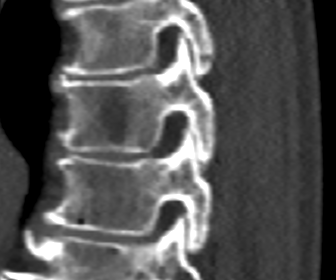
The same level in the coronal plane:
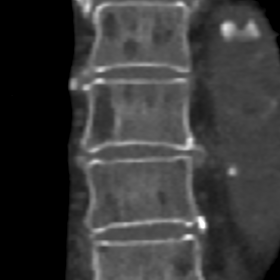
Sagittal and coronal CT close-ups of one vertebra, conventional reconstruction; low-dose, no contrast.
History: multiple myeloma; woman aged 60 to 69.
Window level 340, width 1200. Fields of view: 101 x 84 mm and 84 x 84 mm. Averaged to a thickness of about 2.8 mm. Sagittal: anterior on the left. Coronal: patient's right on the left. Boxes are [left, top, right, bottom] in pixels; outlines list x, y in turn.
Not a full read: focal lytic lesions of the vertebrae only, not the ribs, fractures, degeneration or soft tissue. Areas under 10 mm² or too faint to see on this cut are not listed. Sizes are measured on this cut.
Thoracic spine.
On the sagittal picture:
- Osteolytic lesion, 18 x 8 mm, at [100, 86, 127, 143].
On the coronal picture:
Osteolytic lesion, 7 x 4 mm, at [105, 14, 117, 37].
Osteolytic lesion, 5 x 3 mm, at [124, 40, 135, 57].
Osteolytic lesion, 8 x 6 mm, at [152, 19, 172, 43].
Osteolytic lesion, 17 x 6 mm, at [93, 84, 113, 141].
Osteolytic lesion, 8 x 4 mm, at [104, 194, 120, 219].
Osteolytic lesion, 10 x 5 mm, at [174, 243, 191, 275].
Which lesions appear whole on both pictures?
Sagittal [100, 86, 127, 143] matches coronal [93, 84, 113, 141]; AP 8 mm, transverse 6 mm, craniocaudal 17 mm.